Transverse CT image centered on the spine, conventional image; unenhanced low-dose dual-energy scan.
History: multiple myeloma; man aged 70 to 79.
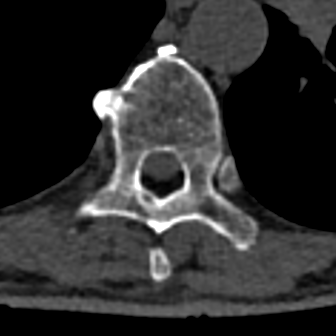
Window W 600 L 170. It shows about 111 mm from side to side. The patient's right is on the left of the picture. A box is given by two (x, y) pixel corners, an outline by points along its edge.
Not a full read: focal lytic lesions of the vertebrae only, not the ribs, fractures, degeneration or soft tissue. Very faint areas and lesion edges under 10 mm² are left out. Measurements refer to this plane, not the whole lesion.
The slice lies in the thoracic spine.
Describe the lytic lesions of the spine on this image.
No lytic lesion is recorded on this cut.